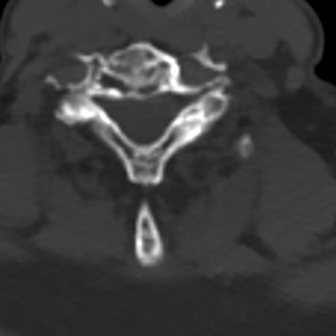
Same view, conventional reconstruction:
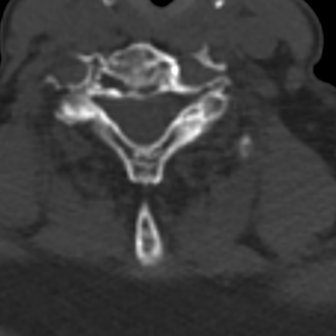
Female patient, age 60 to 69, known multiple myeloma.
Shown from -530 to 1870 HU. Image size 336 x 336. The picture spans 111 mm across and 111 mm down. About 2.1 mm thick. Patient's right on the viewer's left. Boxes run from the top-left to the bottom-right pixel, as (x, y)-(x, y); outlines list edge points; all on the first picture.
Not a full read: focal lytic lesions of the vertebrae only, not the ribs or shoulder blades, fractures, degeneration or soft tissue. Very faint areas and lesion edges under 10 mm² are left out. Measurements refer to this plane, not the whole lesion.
Top picture: axial CT of the spine, zoomed in, monoenergetic 40 keV image; low-dose technique without contrast.
Region: cervical and thoracic spine.
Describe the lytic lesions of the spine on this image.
10 x 4 mm osteolytic lesion, at (100, 74)-(128, 90).
Summary: one osteolytic lesion.